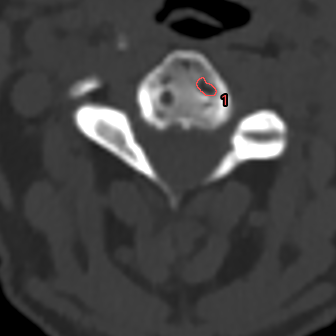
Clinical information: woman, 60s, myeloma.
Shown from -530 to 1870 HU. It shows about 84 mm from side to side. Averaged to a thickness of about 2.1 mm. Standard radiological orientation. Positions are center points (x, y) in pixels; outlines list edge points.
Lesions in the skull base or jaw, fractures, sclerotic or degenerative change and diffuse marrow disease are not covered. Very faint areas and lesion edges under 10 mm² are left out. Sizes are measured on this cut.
Axial CT of the spine, zoomed in, 40 keV virtual monoenergetic image; low-dose, no contrast.
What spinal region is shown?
Region: cervical spine.
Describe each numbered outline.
1. Focal osteolytic lesion, 5 by 2 mm, at center (206, 86).